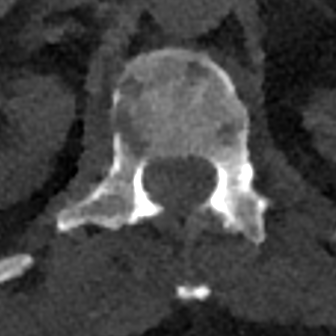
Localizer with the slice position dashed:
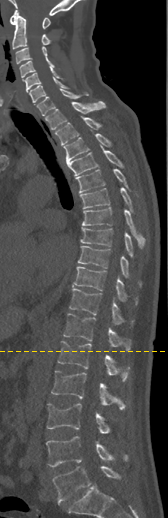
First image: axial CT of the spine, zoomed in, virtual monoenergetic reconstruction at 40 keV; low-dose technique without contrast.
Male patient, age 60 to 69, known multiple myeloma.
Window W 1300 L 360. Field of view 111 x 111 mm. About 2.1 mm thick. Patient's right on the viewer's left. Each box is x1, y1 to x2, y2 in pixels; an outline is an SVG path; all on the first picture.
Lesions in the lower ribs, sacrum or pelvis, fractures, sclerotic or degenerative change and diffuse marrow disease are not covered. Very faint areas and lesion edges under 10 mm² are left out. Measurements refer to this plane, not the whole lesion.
Levels in the slice: T12 and L1.
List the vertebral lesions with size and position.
[{"label": "osteolytic lesion", "size": "16 mm", "location": "outline M118 112L127 113L139 139L148 143L139 157L132 152L117 128Z"},
{"label": "osteolytic lesion", "size": "9 mm", "location": "outline M129 74H132L142 84V92L135 99L128 93L120 92V83L124 82Z"},
{"label": "osteolytic lesion", "size": "8 mm", "location": "x1=185 y1=62 x2=207 y2=78"},
{"label": "osteolytic lesion", "size": "10 mm", "location": "outline M233 118H241L243 127L231 137L228 143H224L225 137L218 136L217 132L224 124H229Z"}]